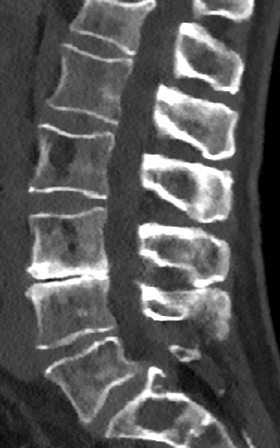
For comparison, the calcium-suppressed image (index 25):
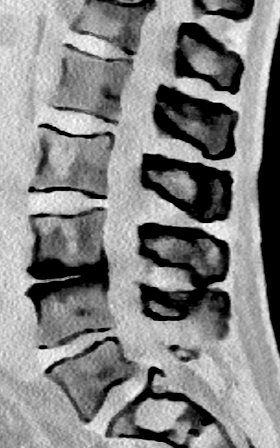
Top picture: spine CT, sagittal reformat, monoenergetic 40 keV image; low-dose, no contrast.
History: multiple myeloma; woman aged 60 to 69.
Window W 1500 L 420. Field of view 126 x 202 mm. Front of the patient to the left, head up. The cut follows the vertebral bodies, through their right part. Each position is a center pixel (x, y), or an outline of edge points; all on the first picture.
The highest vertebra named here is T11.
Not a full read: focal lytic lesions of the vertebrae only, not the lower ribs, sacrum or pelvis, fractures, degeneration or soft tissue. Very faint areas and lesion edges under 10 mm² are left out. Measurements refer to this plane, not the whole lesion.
Vertebrae in view: T11 to L5.
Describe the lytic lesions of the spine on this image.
- 22 x 12 mm lytic lesion, at center (62, 156).
- 10 x 6 mm lytic lesion, at center (182, 185).
- 10 x 6 mm lytic lesion, at center (68, 228).
- 6 x 3 mm lytic lesion, at center (72, 248).
- 5 x 4 mm lytic lesion, at center (212, 256).